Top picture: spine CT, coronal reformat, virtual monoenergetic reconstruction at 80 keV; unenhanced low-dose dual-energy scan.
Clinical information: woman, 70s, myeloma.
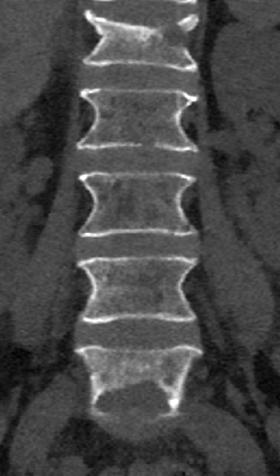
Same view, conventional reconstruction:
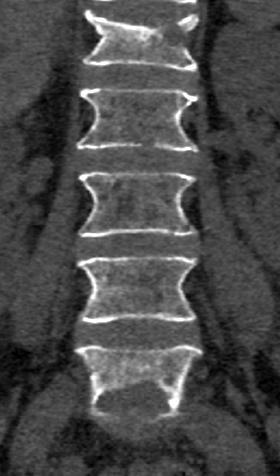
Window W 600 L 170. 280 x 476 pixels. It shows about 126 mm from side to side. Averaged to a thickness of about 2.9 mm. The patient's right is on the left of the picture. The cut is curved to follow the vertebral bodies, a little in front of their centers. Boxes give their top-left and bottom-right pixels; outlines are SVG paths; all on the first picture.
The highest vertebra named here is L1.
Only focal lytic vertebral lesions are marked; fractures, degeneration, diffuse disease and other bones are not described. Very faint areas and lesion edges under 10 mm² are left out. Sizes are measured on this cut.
Levels shown: L1 to L5.
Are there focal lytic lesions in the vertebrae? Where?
[{"label": "lytic lesion", "size": "1.0 x 1.0 cm", "location": "x1=162 y1=24 x2=184 y2=46"},
{"label": "lytic lesion", "size": "0.5 x 0.3 cm", "location": "x1=113 y1=179 x2=121 y2=189"},
{"label": "lytic lesion", "size": "1.0 x 0.8 cm", "location": "x1=118 y1=196 x2=134 y2=216"},
{"label": "lytic lesion", "size": "2.6 x 0.8 cm", "location": "x1=105 y1=382 x2=162 y2=401"}]